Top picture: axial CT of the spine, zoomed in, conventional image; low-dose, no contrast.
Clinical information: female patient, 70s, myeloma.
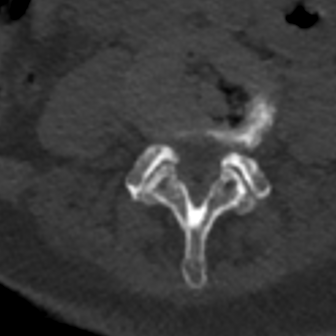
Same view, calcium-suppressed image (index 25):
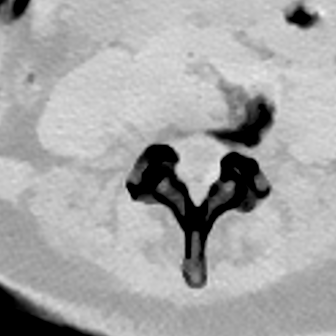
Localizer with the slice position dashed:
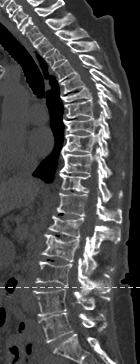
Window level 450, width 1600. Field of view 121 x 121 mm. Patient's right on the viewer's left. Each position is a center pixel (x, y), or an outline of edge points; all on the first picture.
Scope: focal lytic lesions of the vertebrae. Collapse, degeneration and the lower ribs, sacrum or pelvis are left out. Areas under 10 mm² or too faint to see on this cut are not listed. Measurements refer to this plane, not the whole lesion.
The slice cuts parts of L3 and L4.
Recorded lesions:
No lytic lesion is recorded on this cut.